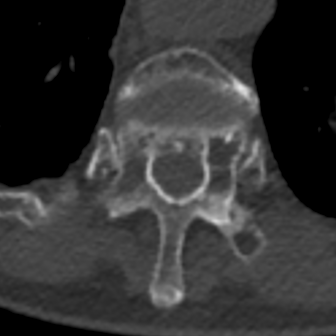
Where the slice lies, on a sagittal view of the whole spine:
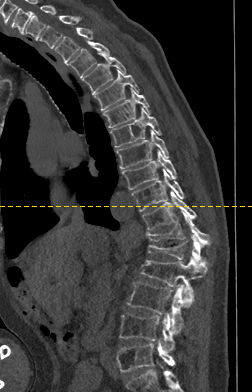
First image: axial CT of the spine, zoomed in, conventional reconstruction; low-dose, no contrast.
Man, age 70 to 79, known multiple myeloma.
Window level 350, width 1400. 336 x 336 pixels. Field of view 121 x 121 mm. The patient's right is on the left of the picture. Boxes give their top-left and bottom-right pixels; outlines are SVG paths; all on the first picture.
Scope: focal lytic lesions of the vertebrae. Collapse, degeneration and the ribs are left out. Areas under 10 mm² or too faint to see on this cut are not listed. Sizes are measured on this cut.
Levels in the slice: T10 and T11.
The vertebra's cross-section is at x1=98 y1=120 x2=265 y2=306.
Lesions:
- 14 x 6 mm focal lytic lesion, at x1=166 y1=54 x2=204 y2=69.
- 11 x 7 mm focal lytic lesion, at x1=125 y1=158 x2=143 y2=186.
- 19 x 10 mm focal lytic lesion, at x1=209 y1=138 x2=238 y2=189.
- 8 x 7 mm focal lytic lesion, at x1=236 y1=233 x2=256 y2=253.